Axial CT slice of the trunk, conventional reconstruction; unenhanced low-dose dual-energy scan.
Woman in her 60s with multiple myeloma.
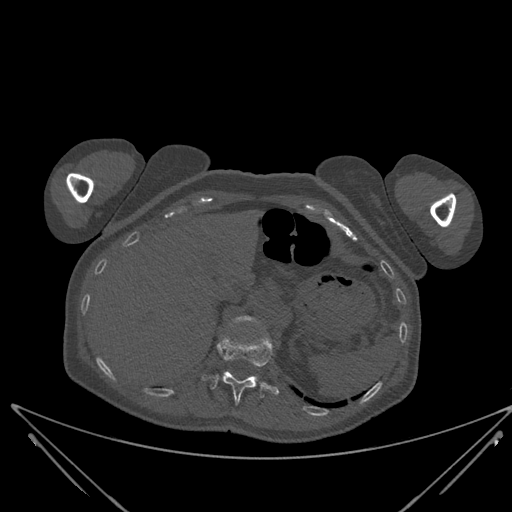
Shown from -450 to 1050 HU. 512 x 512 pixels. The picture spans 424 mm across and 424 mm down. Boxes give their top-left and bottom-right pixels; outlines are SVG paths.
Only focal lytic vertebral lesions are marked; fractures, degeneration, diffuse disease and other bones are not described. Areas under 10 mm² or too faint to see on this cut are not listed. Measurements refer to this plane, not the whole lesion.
Thoracic spine.
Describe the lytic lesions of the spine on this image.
No lytic lesion was outlined on this cut.